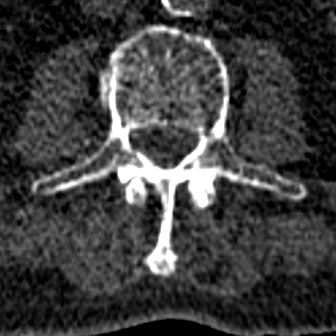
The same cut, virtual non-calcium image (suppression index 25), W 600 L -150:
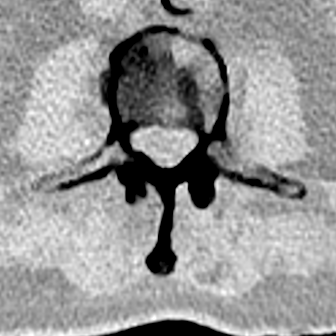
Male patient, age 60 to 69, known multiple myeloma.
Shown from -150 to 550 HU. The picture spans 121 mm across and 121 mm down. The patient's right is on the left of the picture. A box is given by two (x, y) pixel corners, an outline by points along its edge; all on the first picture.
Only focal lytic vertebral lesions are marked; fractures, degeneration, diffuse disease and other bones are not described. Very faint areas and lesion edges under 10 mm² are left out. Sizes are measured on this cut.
Top picture: transverse CT image centered on the spine, standard (polyenergetic) image; non-contrast, dual-layer spectral CT.
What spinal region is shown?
Region: lumbar spine.
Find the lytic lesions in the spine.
- Focal lytic lesion, 43 x 18 mm, seen as 2 separate areas, of which the first was measured, outline (163, 33) (170, 38) (182, 37) (187, 44) (203, 47) (220, 69) (217, 76) (223, 86) (223, 98) (209, 134) (205, 132) (205, 111) (199, 106) (199, 72) (205, 70) (205, 59) (194, 58) (192, 62) (184, 64) (178, 61) (177, 53) (173, 55) (166, 44) (163, 46) (166, 52) (154, 56) (142, 38) (152, 37) (154, 34) (158, 37) and (159, 68)-(182, 121); attenuation near 30 HU.